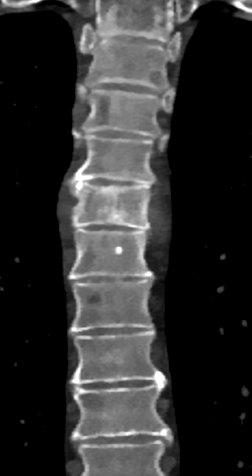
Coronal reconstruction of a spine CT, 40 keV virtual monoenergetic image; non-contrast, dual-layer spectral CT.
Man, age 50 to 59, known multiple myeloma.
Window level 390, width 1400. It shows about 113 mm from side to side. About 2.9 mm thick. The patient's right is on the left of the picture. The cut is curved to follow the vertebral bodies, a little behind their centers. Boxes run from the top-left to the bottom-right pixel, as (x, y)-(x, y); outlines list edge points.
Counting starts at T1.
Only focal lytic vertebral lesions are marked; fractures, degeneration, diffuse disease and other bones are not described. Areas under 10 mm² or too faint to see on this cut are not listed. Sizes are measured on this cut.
Vertebrae in view: T1 to T10.
Findings:
| Label | Size on this cut | Position |
|---|---|---|
| focal lytic lesion | 9 by 4 mm | (99, 98)-(108, 117) |
| focal lytic lesion | 6 by 3 mm | (88, 295)-(99, 302) |
| focal lytic lesion | 12 by 7 mm | (80, 393)-(103, 407) |